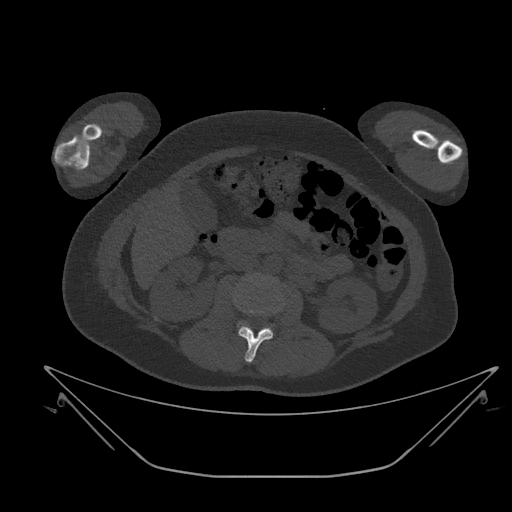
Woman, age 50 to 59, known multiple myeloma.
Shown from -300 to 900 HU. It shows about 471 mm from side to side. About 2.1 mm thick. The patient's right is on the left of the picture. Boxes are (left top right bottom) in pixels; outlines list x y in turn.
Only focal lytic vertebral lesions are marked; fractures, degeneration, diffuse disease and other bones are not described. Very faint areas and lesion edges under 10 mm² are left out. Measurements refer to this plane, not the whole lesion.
Transverse CT image of the body, 80 keV virtual monoenergetic image; non-contrast, dual-layer spectral CT.
Region: lumbar spine.
The vertebra's cross-section is at (238 327 272 361).
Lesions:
No lytic lesion is recorded on this cut.